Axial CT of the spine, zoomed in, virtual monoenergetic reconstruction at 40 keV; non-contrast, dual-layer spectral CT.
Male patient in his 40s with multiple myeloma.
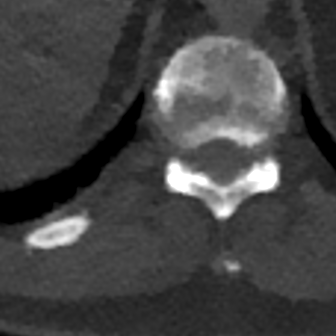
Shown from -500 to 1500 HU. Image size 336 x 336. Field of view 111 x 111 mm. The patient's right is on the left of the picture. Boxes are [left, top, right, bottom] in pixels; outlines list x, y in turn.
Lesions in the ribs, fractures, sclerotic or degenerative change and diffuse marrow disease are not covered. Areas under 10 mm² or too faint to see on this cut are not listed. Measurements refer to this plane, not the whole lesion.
Thoracic spine.
Recorded lesions:
No focal lytic lesion is marked on this image.